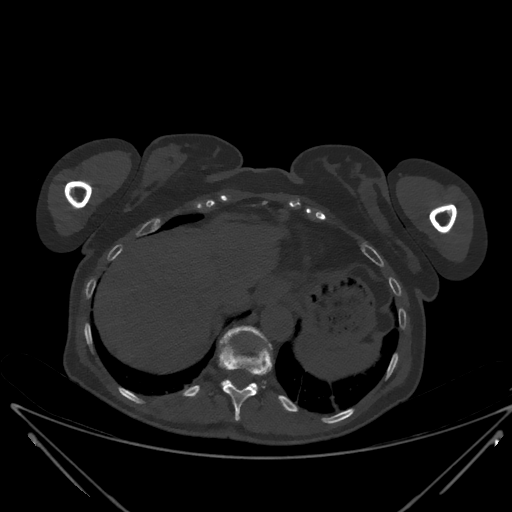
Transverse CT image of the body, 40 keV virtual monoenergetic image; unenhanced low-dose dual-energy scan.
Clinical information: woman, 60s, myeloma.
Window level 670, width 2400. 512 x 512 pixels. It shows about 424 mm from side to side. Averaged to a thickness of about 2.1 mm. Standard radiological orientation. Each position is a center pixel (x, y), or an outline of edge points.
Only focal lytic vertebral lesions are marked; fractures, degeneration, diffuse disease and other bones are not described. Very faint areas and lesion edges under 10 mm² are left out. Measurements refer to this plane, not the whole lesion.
Region: thoracic spine.
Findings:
No lytic lesion was outlined on this cut.